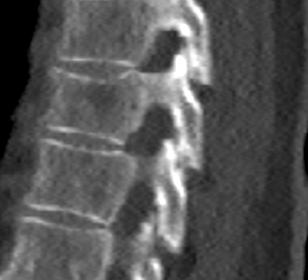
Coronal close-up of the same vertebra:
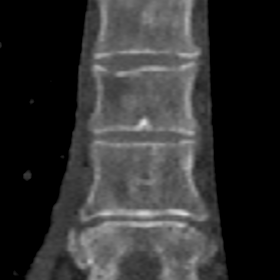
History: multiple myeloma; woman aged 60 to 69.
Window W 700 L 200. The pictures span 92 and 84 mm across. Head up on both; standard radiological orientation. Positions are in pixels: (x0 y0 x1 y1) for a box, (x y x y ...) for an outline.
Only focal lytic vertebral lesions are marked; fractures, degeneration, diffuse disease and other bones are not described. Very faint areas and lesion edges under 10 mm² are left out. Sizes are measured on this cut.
Two enlarged CT reformats of a vertebra, sagittal then coronal, virtual monoenergetic reconstruction at 120 keV; low-dose technique without contrast.
Region: thoracic spine.
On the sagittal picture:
1.2 x 0.9 cm osteolytic lesion, at (79 83 114 114). 0.5 x 0.4 cm osteolytic lesion, at (92 189 104 205).
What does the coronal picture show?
Osteolytic lesion, 1.0 x 0.8 cm, at (104 73 132 106). Osteolytic lesion, 0.7 x 0.5 cm, at (110 179 129 201).
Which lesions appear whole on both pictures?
Sagittal (79 83 114 114) matches coronal (104 73 132 106); AP 11 mm, transverse 8 mm, craniocaudal 10 mm.
The lesion at (92 189 104 205) (sagittal) is the one at (110 179 129 201) (coronal): 4 mm front to back, 6 mm side to side, 7 mm tall.